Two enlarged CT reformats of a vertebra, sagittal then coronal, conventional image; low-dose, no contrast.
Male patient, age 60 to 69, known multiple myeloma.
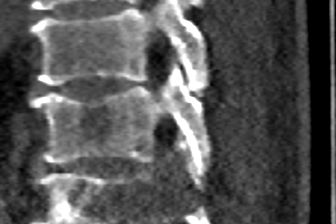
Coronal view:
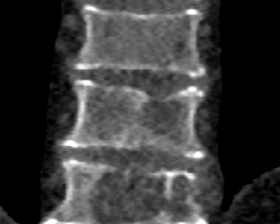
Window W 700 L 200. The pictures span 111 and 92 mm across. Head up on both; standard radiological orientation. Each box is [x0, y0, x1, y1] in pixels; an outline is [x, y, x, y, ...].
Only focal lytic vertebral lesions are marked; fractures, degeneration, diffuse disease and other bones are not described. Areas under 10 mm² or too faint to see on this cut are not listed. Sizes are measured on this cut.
Thoracic spine.
Centered on T10. Neighbors in view: T8, T9 and T11.
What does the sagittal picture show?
14 x 11 mm focal lytic lesion, at [78, 105, 111, 145]. Partly shown focal lytic lesion, in 2 parts, [85, 181, 151, 223] and [71, 183, 86, 205].
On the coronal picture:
Focal lytic lesion, 18 x 13 mm, at [141, 100, 182, 144]. Focal lytic lesion, partly shown, outline [115, 172, 126, 179, 142, 175, 161, 180, 163, 197, 168, 200, 177, 194, 176, 177, 183, 177, 184, 202, 189, 211, 175, 216, 162, 210, 144, 221, 96, 223, 90, 199, 102, 175].
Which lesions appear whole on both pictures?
Sagittal [78, 105, 111, 145] matches coronal [141, 100, 182, 144]; AP 11 mm, transverse 14 mm, craniocaudal 15 mm.